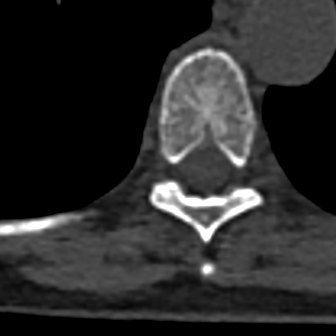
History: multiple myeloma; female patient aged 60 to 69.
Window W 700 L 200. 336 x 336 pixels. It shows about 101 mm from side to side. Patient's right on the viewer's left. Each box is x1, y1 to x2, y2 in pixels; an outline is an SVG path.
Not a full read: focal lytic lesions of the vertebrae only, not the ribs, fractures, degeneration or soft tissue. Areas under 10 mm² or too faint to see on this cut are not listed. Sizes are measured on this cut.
Transverse CT image centered on the spine, conventional image; low-dose, no contrast.
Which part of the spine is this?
The slice lies in the thoracic spine.
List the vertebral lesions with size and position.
- 5 x 4 mm focal lytic lesion, at x1=194 y1=57 x2=206 y2=71.